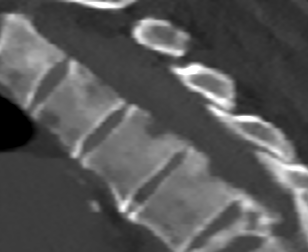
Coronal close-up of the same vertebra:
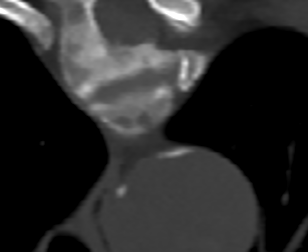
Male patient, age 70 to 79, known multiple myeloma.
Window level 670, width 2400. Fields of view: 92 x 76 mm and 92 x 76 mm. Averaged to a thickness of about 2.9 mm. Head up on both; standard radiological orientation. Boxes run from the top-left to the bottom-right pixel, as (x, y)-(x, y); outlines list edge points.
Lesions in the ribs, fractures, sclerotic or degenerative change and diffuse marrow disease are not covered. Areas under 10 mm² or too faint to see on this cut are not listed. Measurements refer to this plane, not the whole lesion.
Sagittal and coronal CT close-ups of one vertebra, virtual monoenergetic reconstruction at 40 keV; low-dose technique without contrast.
Region: thoracic spine.
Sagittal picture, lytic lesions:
- Lytic lesion, 0.6 x 0.4 cm, at (41, 112)-(59, 125).
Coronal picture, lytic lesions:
Lytic lesion, 0.5 x 0.4 cm, at (136, 112)-(151, 125).
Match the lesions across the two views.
Sagittal (41, 112)-(59, 125) matches coronal (136, 112)-(151, 125).